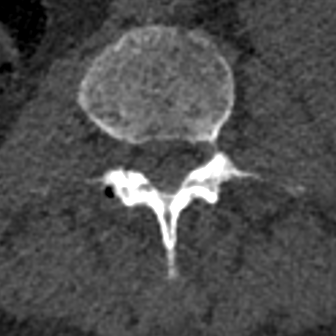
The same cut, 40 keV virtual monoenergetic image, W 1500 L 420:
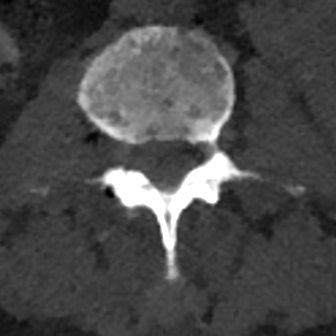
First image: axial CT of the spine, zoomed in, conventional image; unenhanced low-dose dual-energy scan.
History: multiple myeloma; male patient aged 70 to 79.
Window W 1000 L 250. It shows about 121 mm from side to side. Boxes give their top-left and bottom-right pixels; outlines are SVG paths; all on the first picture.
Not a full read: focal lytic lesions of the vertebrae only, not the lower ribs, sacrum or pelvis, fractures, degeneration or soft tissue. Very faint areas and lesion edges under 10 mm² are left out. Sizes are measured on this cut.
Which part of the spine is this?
The slice lies in the lumbar spine.
The vertebra's cross-section is at x1=79 y1=27 x2=247 y2=275.
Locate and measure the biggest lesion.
No lytic lesion is recorded on this cut.